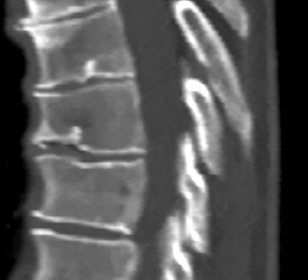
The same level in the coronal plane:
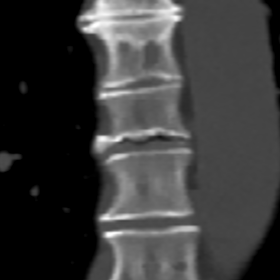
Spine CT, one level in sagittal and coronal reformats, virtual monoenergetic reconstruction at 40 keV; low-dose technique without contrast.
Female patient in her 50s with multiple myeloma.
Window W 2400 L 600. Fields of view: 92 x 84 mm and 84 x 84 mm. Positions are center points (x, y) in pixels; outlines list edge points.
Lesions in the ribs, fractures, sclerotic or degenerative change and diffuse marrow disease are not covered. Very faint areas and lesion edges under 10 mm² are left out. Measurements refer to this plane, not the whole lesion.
Region: thoracic spine.
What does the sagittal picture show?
- 9 mm osteolytic lesion, outline (76, 35) (83, 41) (84, 47) (74, 56) (75, 62) (72, 64) (65, 58) (61, 49).
- 10 mm osteolytic lesion, outline (79, 109) (83, 109) (90, 116) (88, 121) (93, 124) (87, 129) (77, 124) (69, 125) (62, 122) (67, 112) (75, 113).
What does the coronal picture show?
8 mm osteolytic lesion, outline (149, 42) (154, 42) (160, 48) (160, 52) (156, 63) (145, 67) (145, 47).
8 mm osteolytic lesion, at center (139, 112).
Partly shown osteolytic lesion, outline (146, 248) (149, 248) (157, 259) (157, 272) (153, 279) (145, 278) (143, 264).
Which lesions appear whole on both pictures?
The lesion at center (77, 119) (sagittal) is the one at center (139, 112) (coronal): 9 mm front to back, 5 mm side to side, 7 mm tall.